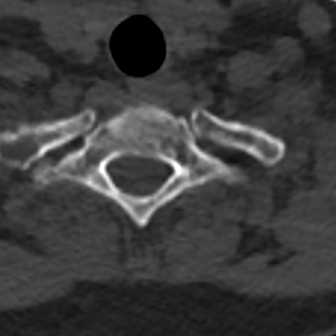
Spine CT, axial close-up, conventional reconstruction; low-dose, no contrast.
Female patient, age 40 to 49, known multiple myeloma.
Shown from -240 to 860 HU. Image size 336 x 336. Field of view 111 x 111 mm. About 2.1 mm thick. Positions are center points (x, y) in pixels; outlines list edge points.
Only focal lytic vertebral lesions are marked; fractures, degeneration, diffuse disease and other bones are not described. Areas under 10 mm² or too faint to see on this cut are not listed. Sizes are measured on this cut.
The slice lies in the thoracic spine.
This is T1.
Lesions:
Lytic lesion, 5 mm, at center (92, 157). Lytic lesion, 7 mm, at center (179, 151).
Total: two lytic lesions. The largest measures 7 mm.